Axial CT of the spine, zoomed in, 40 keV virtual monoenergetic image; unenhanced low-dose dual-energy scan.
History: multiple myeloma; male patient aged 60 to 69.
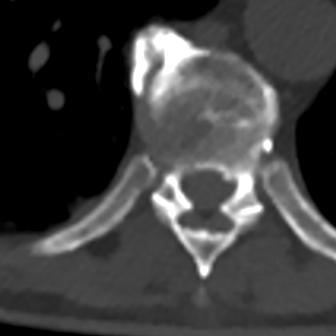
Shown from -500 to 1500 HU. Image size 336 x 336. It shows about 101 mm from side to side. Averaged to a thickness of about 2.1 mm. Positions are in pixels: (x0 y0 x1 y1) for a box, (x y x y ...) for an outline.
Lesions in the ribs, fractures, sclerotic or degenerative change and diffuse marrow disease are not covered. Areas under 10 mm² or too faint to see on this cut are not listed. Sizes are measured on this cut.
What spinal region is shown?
Thoracic spine.
Levels in the slice: T9 and T10.
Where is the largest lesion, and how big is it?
No focal lytic lesion is marked on this image.